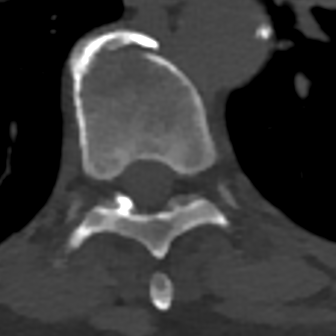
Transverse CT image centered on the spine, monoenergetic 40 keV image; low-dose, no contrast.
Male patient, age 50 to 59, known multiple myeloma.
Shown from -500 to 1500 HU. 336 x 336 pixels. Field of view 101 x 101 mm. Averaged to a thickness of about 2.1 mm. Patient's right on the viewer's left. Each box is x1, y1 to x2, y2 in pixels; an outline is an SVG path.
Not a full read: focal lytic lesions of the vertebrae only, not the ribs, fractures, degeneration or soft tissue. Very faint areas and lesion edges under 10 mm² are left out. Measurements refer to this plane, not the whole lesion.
The slice lies in the thoracic spine.
The slice cuts parts of T7 and T8.
T8 lies at x1=68 y1=32 x2=226 y2=258.
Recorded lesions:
[{"label": "focal lytic lesion", "size": "24 x 15 mm", "location": "x1=85 y1=44 x2=161 y2=96"}]